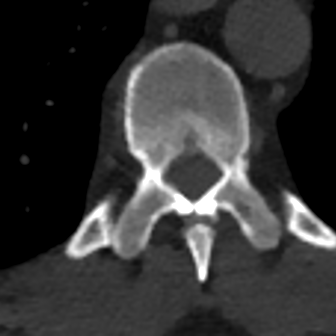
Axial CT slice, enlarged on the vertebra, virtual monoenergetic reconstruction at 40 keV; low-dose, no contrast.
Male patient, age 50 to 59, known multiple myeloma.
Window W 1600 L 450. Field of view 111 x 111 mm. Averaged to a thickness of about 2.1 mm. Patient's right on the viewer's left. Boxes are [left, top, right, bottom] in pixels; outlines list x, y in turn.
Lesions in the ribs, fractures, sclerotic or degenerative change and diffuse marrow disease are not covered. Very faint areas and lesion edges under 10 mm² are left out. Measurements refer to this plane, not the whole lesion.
Region: thoracic spine.
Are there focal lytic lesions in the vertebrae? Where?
No lytic lesion was outlined on this cut.